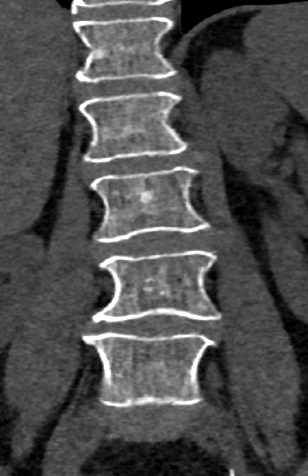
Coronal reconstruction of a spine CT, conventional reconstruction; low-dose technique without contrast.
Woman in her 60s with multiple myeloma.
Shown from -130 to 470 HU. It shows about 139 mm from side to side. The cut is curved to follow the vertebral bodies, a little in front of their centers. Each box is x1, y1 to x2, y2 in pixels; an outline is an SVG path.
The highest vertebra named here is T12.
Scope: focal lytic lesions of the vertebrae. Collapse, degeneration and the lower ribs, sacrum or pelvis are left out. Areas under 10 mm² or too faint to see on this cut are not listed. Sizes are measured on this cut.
Vertebrae in view: T12 to L5.
Findings:
7 x 5 mm osteolytic lesion, at x1=82 y1=26 x2=92 y2=38. Osteolytic lesion, 5 x 3 mm, at x1=168 y1=175 x2=176 y2=184. 8 x 4 mm osteolytic lesion, at x1=139 y1=291 x2=147 y2=309. Osteolytic lesion, 7 x 5 mm, at x1=167 y1=275 x2=181 y2=285.
Summary: four osteolytic lesions. The largest measures 8 x 4 mm.